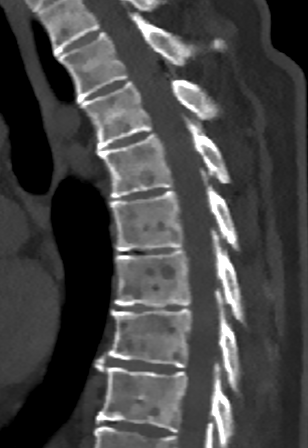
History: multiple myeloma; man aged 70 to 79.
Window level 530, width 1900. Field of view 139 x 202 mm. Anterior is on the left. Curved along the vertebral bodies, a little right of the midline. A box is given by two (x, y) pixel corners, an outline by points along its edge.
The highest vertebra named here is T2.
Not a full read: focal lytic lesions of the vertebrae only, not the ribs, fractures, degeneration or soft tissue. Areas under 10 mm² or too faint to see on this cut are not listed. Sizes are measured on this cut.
Sagittal CT reformat of the spine, monoenergetic 40 keV image; low-dose, no contrast.
Levels shown: T2 to T10.
Levels:
T2: (39, 0)-(157, 54); T3: (58, 15)-(223, 99); T4: (82, 81)-(218, 147); T5: (98, 122)-(230, 197); T6: (110, 188)-(237, 250); T7: (115, 235)-(244, 320); T8: (108, 292)-(240, 389); T9: (96, 365)-(231, 447); T10: (94, 424)-(211, 447)
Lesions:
Focal lytic lesion, 8 mm, at (123, 285)-(141, 298).
Focal lytic lesion, 7 mm, at (161, 265)-(174, 278).